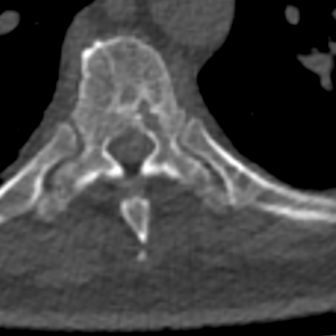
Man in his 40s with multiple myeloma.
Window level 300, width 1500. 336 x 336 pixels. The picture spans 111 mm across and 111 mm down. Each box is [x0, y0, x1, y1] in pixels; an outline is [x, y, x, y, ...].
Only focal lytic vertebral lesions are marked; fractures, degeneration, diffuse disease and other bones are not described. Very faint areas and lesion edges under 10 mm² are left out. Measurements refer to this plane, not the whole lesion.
Axial CT slice, enlarged on the vertebra, standard (polyenergetic) image; non-contrast, dual-layer spectral CT.
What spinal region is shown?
The slice lies in the thoracic spine.
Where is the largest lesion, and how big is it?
13 x 4 mm focal osteolytic lesion, outline [141, 102, 148, 104, 149, 111, 157, 119, 163, 131, 162, 136, 156, 135, 144, 123, 144, 118, 138, 111]; attenuation near 100 HU.
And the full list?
7 x 4 mm focal osteolytic lesion, at [97, 75, 113, 91].
4 x 3 mm focal osteolytic lesion, at [112, 49, 122, 59].
13 x 4 mm focal osteolytic lesion, outline [141, 102, 148, 104, 149, 111, 157, 119, 163, 131, 162, 136, 156, 135, 144, 123, 144, 118, 138, 111]; attenuation near 100 HU.